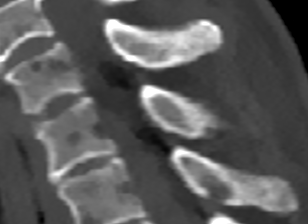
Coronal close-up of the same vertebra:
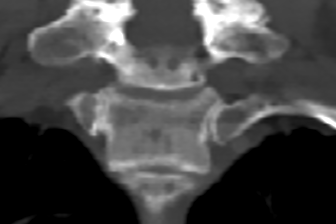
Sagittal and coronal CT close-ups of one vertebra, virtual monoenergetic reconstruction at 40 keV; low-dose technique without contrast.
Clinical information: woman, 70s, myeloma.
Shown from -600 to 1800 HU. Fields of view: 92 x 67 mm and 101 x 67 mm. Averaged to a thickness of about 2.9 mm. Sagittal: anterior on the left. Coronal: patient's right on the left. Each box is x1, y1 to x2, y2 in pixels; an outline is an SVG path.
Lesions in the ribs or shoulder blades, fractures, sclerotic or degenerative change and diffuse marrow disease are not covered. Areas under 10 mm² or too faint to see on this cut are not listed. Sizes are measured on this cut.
The pictures show the cervical and thoracic spine.
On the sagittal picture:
Osteolytic lesion, 5 by 4 mm, at x1=67 y1=131 x2=80 y2=144.
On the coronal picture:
8 by 5 mm osteolytic lesion, at x1=116 y1=108 x2=141 y2=124. Osteolytic lesion, 6 by 4 mm, at x1=142 y1=128 x2=160 y2=140.
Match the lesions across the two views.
Sagittal x1=67 y1=131 x2=80 y2=144 matches coronal x1=142 y1=128 x2=160 y2=140; AP 4 mm, transverse 6 mm, craniocaudal 4 mm.